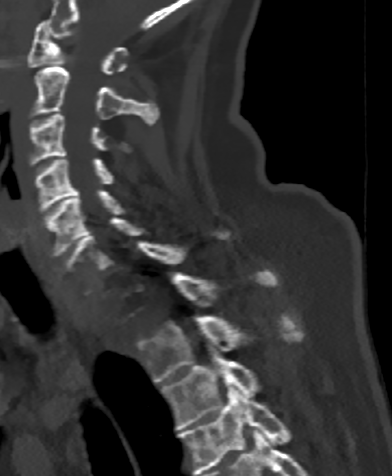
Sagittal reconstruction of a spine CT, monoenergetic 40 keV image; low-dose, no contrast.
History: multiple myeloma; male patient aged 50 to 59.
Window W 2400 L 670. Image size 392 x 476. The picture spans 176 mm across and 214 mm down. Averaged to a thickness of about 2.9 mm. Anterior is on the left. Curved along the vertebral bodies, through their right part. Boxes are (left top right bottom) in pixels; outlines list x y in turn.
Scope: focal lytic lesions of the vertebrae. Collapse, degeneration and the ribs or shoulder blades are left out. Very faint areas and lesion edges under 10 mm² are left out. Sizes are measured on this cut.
Vertebrae in view: C1 to T5.
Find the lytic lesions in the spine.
| Label | Size on this cut | Position |
|---|---|---|
| focal lytic lesion | 0.8 x 0.5 cm | (45 93 57 108) |
| focal lytic lesion | 0.4 x 0.3 cm | (43 176 50 183) |
| focal lytic lesion | 5.8 x 3.7 cm | in 4 parts (size of the first), outline (85 248 96 249 88 257 98 270 115 261 127 265 157 281 157 289 172 299 172 320 164 328 155 329 151 337 142 332 134 335 138 353 149 357 143 362 108 348 72 311 77 297 67 295 70 290 64 281 72 277 73 265 84 258 80 252), (156 349 172 374), (143 366 152 377) and (102 249 114 255) |
| focal lytic lesion | 0.8 x 0.4 cm | (173 386 183 401) |
| focal lytic lesion | 0.6 x 0.2 cm | in 2 parts (size of the first), (217 438 230 444) and (195 430 203 438) |
| focal lytic lesion | partly shown | (217 468 232 475) |